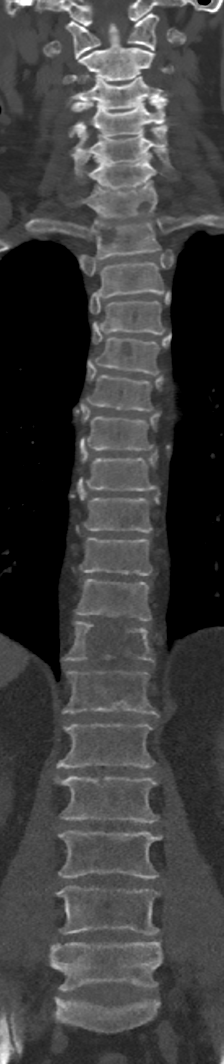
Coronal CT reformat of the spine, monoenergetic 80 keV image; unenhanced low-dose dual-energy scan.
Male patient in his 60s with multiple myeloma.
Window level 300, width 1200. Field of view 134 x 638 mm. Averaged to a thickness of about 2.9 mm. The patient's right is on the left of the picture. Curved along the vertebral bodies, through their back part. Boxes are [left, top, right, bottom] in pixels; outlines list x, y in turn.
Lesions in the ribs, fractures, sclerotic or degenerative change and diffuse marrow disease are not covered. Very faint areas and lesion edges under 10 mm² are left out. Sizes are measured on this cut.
Levels shown: C1 to L5.
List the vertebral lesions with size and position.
9 mm lytic lesion, at [116, 171, 130, 177]. 9 mm lytic lesion, at [136, 201, 150, 214]. Lytic lesion, 13 mm, at [96, 228, 116, 243]. 10 mm lytic lesion, at [120, 341, 132, 355]. Lytic lesion, 15 mm, at [120, 510, 142, 527]. 6 mm lytic lesion, at [117, 591, 125, 598]. Lytic lesion, 36 mm, outline [105, 625, 123, 629, 125, 633, 140, 633, 143, 652, 133, 653, 129, 648, 126, 648, 120, 656, 105, 653, 98, 658, 87, 657, 86, 634, 91, 627]. 15 mm lytic lesion, at [123, 784, 143, 808]. 6 mm lytic lesion, at [137, 913, 145, 922]. Lytic lesion, 4 mm, at [133, 970, 138, 975].
In all, ten lytic lesions on this image. Largest: 36 mm.